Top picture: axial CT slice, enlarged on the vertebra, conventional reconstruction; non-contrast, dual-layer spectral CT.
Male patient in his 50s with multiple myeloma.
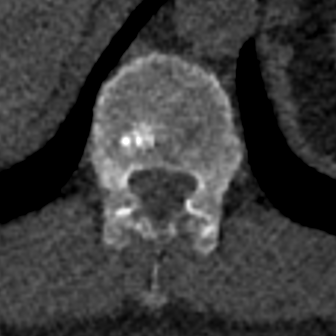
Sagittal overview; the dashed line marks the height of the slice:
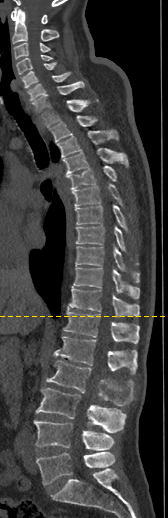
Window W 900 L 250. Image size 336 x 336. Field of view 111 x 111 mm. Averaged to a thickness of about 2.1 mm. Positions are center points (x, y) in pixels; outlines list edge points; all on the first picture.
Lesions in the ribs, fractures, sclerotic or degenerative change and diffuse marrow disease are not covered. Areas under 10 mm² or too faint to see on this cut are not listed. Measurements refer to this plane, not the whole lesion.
Level: T12.
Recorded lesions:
No focal lytic lesion is marked on this image.